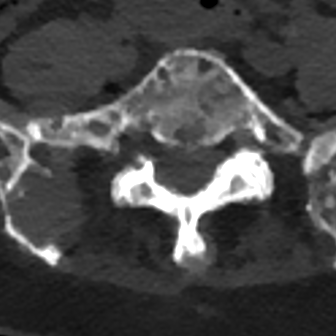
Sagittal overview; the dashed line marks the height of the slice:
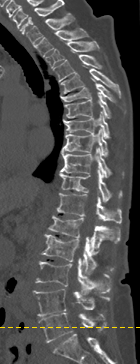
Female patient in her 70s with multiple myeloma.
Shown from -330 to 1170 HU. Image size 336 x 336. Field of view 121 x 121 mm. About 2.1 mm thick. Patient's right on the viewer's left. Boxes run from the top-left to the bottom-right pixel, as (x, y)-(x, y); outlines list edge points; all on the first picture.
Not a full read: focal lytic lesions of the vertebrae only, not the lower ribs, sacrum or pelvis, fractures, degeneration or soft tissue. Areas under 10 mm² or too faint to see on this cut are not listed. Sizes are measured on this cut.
First image: axial CT slice, enlarged on the vertebra, monoenergetic 40 keV image; unenhanced low-dose dual-energy scan.
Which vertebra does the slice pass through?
The slice passes through L5.
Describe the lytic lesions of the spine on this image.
Focal lytic lesion, 6 x 4 mm, seen as 2 separate areas, of which the first was measured, (198, 59)-(213, 71) and (157, 69)-(167, 79).